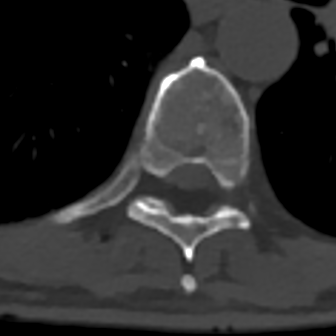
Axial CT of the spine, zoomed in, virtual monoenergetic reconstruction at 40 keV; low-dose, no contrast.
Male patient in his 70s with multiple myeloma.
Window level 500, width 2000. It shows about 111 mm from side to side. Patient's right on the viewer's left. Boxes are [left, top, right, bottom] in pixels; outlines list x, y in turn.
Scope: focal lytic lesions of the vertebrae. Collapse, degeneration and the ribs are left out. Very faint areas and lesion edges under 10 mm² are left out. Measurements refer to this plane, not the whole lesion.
The slice lies in the thoracic spine.
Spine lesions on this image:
No lytic lesion was outlined on this cut.